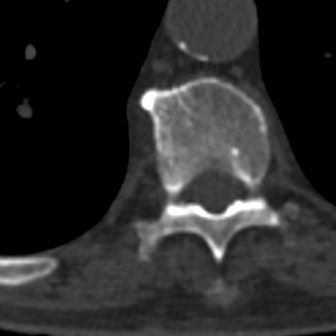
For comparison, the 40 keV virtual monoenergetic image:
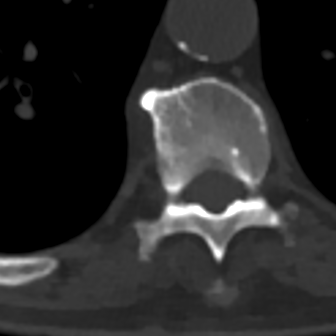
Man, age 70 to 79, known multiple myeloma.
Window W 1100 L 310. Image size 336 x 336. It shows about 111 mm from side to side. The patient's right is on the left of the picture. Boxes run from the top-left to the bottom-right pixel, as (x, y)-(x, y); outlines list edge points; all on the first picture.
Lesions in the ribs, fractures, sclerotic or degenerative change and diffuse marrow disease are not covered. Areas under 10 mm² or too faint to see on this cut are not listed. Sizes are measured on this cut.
First image: spine CT, axial close-up, conventional image; non-contrast, dual-layer spectral CT.
Thoracic spine.
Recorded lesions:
No lytic lesion is recorded on this cut.